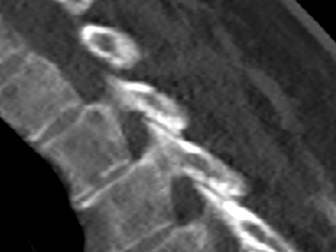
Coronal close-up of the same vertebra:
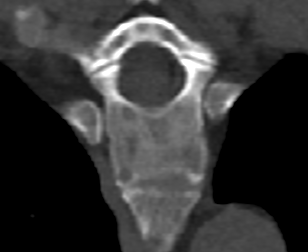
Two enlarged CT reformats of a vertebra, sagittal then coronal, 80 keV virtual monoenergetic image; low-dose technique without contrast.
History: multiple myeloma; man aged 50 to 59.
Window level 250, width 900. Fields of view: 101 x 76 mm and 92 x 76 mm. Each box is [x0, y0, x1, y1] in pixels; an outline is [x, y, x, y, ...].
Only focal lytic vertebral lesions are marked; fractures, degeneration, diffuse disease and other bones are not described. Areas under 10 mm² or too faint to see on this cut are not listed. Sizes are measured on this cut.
Region: thoracic spine.
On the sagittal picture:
- 0.5 x 0.3 cm osteolytic lesion, at [86, 111, 101, 122].
- 0.7 x 0.4 cm osteolytic lesion, at [90, 153, 111, 166].
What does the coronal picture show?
0.4 x 0.3 cm osteolytic lesion, at [123, 108, 135, 118].
0.5 x 0.3 cm osteolytic lesion, at [127, 140, 136, 155].
0.6 x 0.4 cm osteolytic lesion, at [185, 148, 197, 168].
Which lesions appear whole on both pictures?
Sagittal [86, 111, 101, 122] matches coronal [123, 108, 135, 118].
Sagittal [90, 153, 111, 166] matches coronal [127, 140, 136, 155].